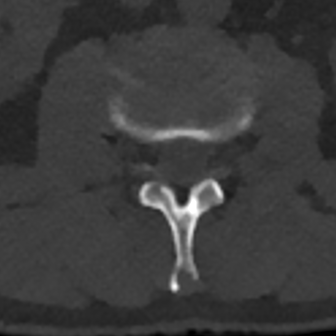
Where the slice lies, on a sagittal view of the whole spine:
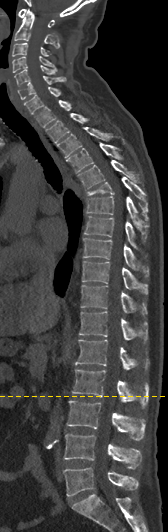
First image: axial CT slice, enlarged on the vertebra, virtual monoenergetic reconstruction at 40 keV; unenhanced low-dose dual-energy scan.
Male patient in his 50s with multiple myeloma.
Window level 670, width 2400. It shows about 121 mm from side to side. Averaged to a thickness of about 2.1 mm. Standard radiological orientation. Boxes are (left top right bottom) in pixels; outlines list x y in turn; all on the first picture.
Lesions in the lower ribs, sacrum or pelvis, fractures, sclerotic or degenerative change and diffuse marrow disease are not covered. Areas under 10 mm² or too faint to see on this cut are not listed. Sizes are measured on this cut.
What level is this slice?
Level: L2.
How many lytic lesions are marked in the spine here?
One focal lytic lesion.
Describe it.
- 0.7 x 0.5 cm focal lytic lesion, at (177 271 192 289).